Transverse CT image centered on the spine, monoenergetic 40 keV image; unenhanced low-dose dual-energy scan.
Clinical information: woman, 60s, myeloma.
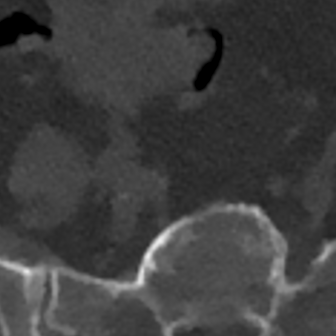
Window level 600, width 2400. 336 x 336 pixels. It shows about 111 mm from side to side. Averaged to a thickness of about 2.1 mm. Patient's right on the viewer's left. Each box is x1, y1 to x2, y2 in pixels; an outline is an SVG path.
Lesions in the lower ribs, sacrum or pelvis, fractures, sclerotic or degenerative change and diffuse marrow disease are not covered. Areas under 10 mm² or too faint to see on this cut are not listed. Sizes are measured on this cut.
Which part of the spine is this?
Region: lumbar spine.
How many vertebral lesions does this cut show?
No lytic lesion was outlined on this cut.